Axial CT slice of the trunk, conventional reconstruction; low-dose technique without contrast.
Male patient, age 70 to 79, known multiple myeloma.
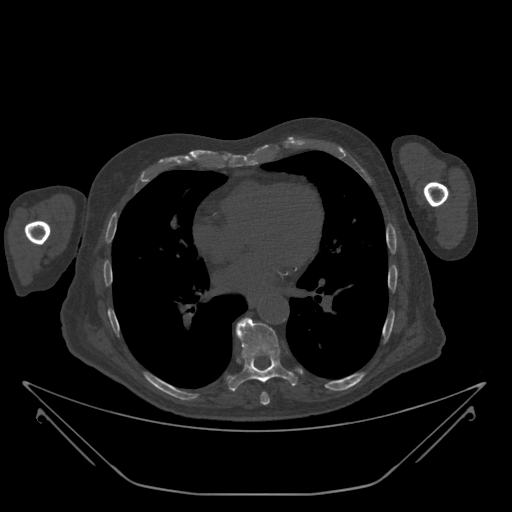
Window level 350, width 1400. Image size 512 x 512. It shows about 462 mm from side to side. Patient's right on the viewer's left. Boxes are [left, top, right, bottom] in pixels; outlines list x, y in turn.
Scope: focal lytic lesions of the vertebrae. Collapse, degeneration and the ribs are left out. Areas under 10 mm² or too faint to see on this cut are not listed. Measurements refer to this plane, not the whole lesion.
Region: thoracic spine.
The vertebra's cross-section is at [228, 318, 297, 390].
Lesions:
No lytic lesion was outlined on this cut.